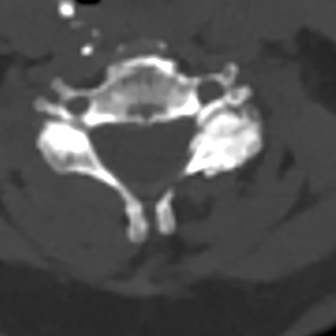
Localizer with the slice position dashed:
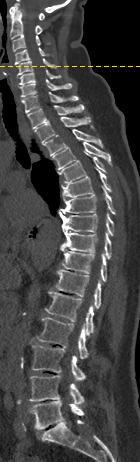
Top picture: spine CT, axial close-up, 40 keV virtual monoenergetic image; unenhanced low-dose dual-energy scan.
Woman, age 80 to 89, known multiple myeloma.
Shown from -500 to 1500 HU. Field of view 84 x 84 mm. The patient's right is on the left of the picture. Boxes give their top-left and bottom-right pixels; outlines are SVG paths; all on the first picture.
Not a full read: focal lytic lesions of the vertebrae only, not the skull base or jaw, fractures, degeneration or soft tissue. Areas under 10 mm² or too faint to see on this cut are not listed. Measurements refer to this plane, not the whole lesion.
Levels in the slice: C5 and C6.
Findings:
[{"label": "lytic lesion", "size": "9 by 4 mm", "location": "x1=127 y1=104 x2=162 y2=118"}]